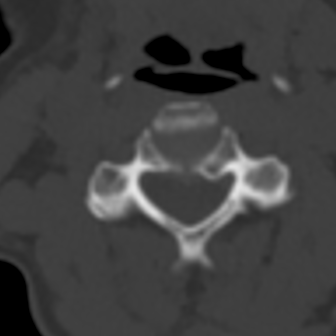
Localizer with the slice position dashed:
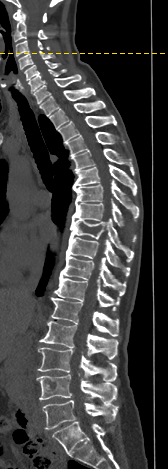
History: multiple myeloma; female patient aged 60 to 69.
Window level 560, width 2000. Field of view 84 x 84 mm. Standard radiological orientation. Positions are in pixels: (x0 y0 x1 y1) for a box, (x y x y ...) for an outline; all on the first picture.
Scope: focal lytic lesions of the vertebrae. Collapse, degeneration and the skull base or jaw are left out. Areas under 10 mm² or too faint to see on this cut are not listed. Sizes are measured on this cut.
First image: transverse CT image centered on the spine, monoenergetic 80 keV image; unenhanced low-dose dual-energy scan.
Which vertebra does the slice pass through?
Levels in the slice: C3 and C4.
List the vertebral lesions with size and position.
No lytic lesion is recorded on this cut.